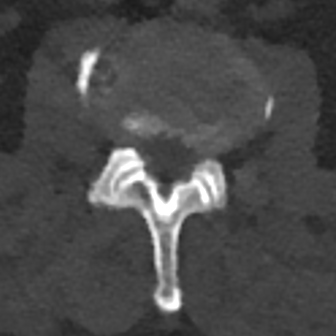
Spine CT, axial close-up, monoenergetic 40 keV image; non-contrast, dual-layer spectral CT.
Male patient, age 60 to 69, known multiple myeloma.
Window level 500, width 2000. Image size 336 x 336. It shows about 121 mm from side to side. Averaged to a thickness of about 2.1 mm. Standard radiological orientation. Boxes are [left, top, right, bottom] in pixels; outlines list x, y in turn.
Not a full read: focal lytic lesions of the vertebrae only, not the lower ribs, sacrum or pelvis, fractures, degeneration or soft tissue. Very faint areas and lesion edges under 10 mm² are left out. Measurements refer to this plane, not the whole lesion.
Lumbar spine.
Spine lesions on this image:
No lytic lesion was outlined on this cut.